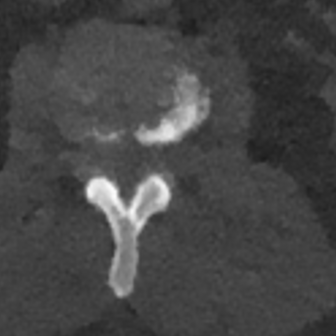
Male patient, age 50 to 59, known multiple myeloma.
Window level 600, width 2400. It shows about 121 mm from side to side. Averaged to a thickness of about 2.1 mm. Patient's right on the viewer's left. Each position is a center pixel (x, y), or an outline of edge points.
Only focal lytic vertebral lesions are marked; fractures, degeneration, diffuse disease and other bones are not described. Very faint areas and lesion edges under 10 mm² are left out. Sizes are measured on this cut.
Axial CT of the spine, zoomed in, 40 keV virtual monoenergetic image; non-contrast, dual-layer spectral CT.
Region: lumbar spine.
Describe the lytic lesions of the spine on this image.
No lytic lesion is recorded on this cut.